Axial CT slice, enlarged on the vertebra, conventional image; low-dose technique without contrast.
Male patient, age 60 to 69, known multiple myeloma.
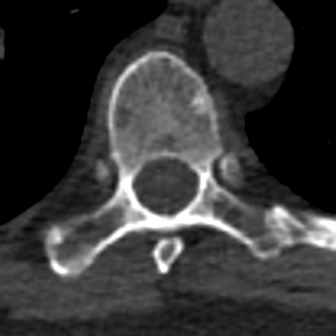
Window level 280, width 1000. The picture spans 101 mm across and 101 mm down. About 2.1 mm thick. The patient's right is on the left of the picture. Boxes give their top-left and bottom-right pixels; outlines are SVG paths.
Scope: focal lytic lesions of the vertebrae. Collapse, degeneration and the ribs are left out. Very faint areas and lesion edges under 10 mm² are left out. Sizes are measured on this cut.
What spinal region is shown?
Thoracic spine.
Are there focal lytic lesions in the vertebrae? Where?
Lytic lesion, 7 x 4 mm, at x1=116 y1=107 x2=131 y2=129.